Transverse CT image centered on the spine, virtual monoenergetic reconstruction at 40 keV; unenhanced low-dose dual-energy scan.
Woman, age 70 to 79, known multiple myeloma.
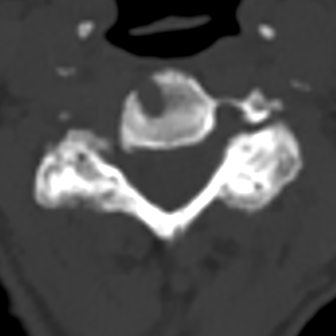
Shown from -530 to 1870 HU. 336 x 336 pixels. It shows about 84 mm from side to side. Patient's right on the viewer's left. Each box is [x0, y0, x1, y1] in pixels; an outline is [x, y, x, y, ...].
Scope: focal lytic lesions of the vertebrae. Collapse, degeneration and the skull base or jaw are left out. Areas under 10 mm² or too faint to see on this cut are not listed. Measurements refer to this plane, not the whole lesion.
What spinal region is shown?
Cervical spine.
Levels in the slice: C4 and C5.
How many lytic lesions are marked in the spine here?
One lytic lesion.
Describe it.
- 10 x 6 mm lytic lesion, at [138, 79, 164, 117].